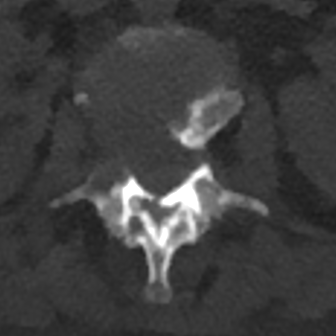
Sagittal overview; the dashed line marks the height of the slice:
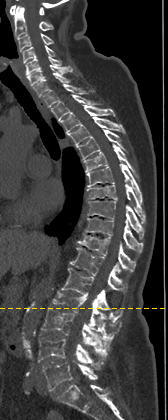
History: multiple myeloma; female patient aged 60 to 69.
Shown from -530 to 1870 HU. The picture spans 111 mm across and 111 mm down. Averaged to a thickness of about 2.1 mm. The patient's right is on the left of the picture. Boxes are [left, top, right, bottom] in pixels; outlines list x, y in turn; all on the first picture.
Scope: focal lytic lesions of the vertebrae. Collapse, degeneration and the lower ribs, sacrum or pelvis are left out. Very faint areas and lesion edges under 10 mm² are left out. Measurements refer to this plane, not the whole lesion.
Top picture: spine CT, axial close-up, 40 keV virtual monoenergetic image; non-contrast, dual-layer spectral CT.
The slice cuts parts of L1 and L2.
Recorded lesions:
No lytic lesion is recorded on this cut.